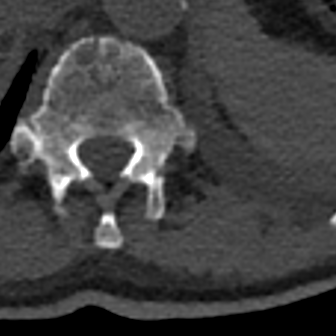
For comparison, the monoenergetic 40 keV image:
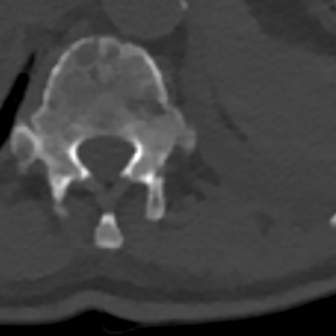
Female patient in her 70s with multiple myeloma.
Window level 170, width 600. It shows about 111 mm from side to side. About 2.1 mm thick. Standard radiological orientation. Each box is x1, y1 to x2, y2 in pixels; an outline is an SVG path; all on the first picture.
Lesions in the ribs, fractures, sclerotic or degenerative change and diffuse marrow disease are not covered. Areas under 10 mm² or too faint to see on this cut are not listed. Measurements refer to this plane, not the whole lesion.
First image: spine CT, axial close-up, 80 keV virtual monoenergetic image; non-contrast, dual-layer spectral CT.
The slice lies in the thoracic spine.
Levels in the slice: T11 and T12.
Lesions:
[{"label": "osteolytic lesion", "size": "0.9 x 0.6 cm", "location": "in 2 parts (size of the first), x1=76 y1=42 x2=98 y2=64 and x1=106 y1=47 x2=118 y2=61"},
{"label": "osteolytic lesion", "size": "0.8 x 0.4 cm", "location": "x1=97 y1=77 x2=118 y2=92"},
{"label": "osteolytic lesion", "size": "1.3 x 0.5 cm", "location": "x1=126 y1=97 x2=163 y2=114"}]